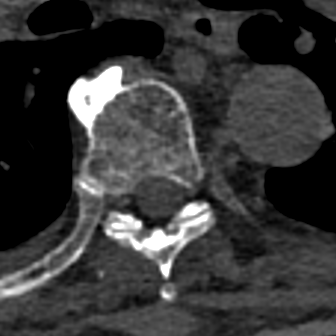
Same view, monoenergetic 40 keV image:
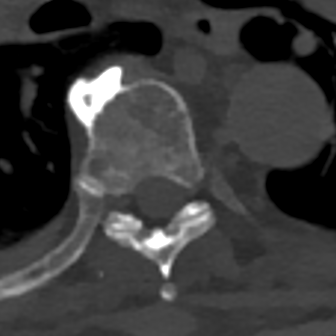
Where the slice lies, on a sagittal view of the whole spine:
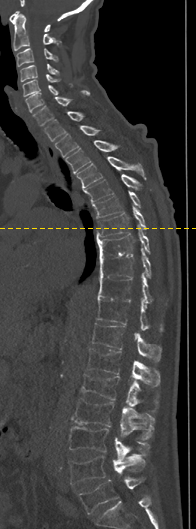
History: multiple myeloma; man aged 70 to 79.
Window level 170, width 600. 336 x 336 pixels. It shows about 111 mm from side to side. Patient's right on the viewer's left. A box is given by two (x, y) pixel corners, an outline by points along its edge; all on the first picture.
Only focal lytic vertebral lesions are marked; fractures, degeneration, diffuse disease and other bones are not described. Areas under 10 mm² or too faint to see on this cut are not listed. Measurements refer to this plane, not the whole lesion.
Top picture: axial CT of the spine, zoomed in, conventional image; unenhanced low-dose dual-energy scan.
The slice cuts parts of T7 and T8.
Recorded lesions:
Lytic lesion, 7 by 5 mm, at (88, 159)-(105, 175). 13 by 8 mm lytic lesion, at (128, 88)-(161, 122); about 30 HU inside.
Summary: two lytic lesions. Largest: 13 by 8 mm.